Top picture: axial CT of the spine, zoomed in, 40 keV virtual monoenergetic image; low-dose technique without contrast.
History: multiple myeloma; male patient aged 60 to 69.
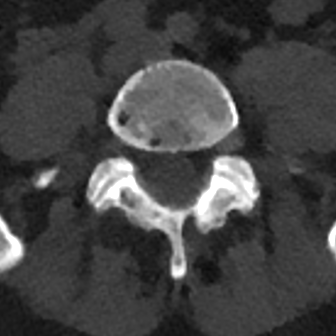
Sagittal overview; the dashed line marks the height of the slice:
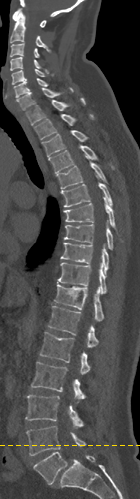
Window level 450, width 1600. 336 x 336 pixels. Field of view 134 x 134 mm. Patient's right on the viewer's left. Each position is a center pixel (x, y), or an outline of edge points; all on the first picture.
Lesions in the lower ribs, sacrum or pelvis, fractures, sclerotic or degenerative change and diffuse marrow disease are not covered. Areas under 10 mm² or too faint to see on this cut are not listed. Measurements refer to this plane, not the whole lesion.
The slice cuts parts of L4 and L5.
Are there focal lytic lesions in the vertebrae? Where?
| Finding | Size | Location |
|---|---|---|
| osteolytic lesion | 5 by 4 mm | center (123, 118) |
| osteolytic lesion | 5 by 3 mm | center (155, 142) |